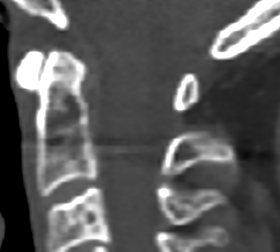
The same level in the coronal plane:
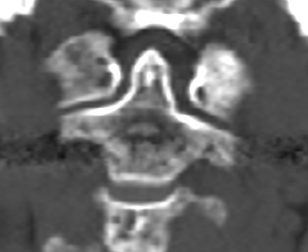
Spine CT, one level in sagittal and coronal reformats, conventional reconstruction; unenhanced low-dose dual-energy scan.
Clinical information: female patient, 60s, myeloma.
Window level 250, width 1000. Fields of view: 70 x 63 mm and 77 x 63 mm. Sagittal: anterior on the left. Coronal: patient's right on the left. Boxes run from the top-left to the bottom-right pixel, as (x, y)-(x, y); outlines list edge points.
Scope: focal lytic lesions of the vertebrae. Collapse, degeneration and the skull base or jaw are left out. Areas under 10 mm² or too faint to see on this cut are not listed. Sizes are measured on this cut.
Cervical spine.
Centered on C2. Neighbors in view: C1, C3 and C4.
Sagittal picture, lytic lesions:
| Finding | Size | Location |
|---|---|---|
| lytic lesion | 14 x 8 mm, attenuation near -10 HU | outline (69, 96) (75, 99) (79, 107) (79, 117) (54, 130) (65, 138) (78, 139) (79, 143) (74, 150) (67, 143) (50, 148) (45, 143) (52, 130) (49, 119) (68, 110) (65, 99) |
| lytic lesion | 6 x 3 mm | (61, 225)-(79, 243) |
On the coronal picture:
| Finding | Size | Location |
|---|---|---|
| lytic lesion | 15 x 9 mm, attenuation near 10 HU | (120, 111)-(179, 150) |
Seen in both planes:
Sagittal (45, 96)-(79, 150) matches coronal (120, 111)-(179, 150); AP 9 mm, transverse 15 mm, craniocaudal 14 mm.